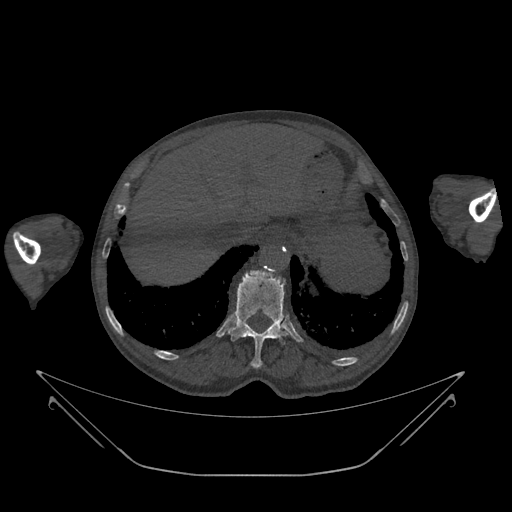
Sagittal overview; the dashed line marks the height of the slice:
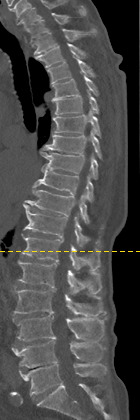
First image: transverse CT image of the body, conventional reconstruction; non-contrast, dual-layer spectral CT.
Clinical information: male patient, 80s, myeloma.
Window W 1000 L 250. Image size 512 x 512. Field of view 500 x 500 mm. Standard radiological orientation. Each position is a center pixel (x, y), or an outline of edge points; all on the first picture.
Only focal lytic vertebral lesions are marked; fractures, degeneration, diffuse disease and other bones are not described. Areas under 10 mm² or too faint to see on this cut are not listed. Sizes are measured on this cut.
This is T12.
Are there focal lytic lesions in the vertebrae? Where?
No lytic lesion is recorded on this cut.